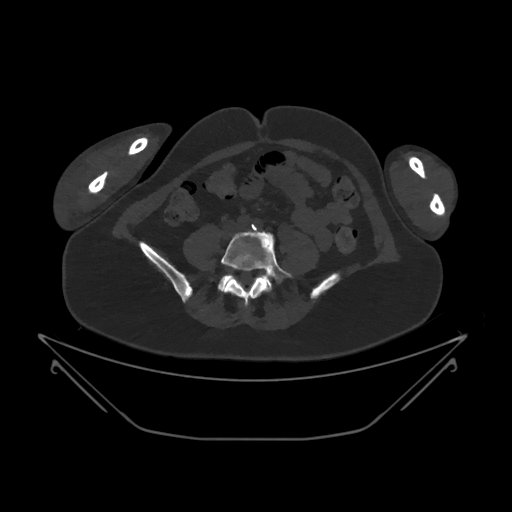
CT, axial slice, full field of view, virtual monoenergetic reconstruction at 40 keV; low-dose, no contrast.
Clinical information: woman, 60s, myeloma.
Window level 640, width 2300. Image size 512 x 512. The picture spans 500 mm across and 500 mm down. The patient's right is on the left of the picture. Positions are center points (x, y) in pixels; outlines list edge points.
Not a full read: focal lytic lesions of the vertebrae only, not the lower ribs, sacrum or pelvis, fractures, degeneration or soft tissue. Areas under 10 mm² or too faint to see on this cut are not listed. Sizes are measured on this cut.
Region: lumbar spine.
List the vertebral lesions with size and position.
No lytic lesion is recorded on this cut.